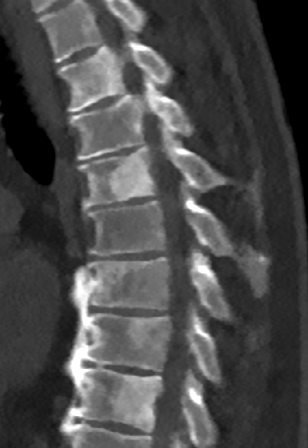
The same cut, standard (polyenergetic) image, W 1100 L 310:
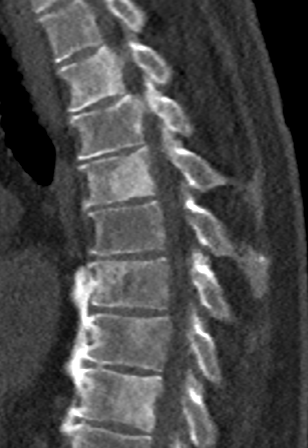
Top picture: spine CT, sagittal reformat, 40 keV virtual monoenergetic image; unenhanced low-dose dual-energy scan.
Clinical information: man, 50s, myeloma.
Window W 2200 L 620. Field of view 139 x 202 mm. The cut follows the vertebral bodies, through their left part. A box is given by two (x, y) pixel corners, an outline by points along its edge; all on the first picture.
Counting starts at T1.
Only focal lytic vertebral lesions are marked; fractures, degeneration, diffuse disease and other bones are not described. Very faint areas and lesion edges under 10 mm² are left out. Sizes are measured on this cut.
Vertebrae in view: T1 to T10.
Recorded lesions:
- Focal lytic lesion, 9 by 5 mm, at (100, 377)-(113, 393).